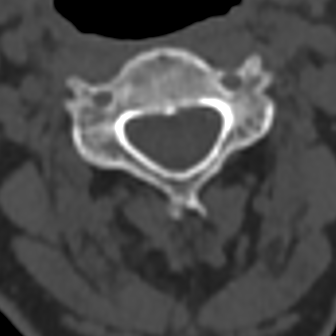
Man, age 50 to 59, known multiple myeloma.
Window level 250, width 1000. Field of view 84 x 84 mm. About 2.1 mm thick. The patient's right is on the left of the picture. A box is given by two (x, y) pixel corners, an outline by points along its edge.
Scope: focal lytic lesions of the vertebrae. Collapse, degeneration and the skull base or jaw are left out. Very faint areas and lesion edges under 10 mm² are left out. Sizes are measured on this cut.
Transverse CT image centered on the spine, conventional reconstruction; low-dose technique without contrast.
Region: cervical spine.
Lesions:
No focal lytic lesion is marked on this image.